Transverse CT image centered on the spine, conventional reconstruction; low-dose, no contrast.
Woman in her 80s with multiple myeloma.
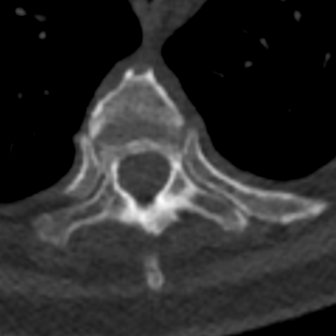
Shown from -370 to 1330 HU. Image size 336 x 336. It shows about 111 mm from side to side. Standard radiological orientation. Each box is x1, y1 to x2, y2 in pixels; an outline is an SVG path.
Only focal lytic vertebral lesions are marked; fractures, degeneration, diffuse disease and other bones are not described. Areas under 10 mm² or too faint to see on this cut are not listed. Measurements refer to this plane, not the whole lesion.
Region: thoracic spine.
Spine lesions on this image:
No focal lytic lesion is marked on this image.